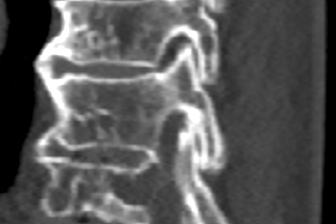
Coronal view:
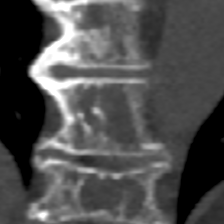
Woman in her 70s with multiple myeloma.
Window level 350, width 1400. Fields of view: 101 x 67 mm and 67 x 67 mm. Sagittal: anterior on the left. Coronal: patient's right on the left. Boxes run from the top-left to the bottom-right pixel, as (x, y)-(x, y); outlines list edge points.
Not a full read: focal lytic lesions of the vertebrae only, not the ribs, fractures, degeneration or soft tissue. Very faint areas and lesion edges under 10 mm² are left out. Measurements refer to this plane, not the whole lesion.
Sagittal and coronal CT close-ups of one vertebra, conventional image; low-dose technique without contrast.
Region: thoracic spine.
The pictures are centered on T10. Neighbors in view: T9 and T11.
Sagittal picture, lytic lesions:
| Label | Size on this cut | Position |
|---|---|---|
| focal osteolytic lesion | 15 mm, about 10 HU inside | seen as 3 separate areas, of which the first was measured, (107, 6)-(142, 54), (140, 31)-(161, 52) and (89, 16)-(106, 35) |
| focal osteolytic lesion | 18 mm, about 50 HU inside | seen as 2 separate areas, of which the first was measured, (96, 85)-(140, 138) and (71, 115)-(113, 142) |
| focal osteolytic lesion | 13 mm, about 30 HU inside | seen as 2 separate areas, of which the first was measured, (52, 169)-(73, 210) and (78, 175)-(93, 200) |
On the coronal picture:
| Label | Size on this cut | Position |
|---|---|---|
| focal osteolytic lesion | 9 mm, about 70 HU inside | (79, 3)-(104, 28) |
| focal osteolytic lesion | 22 mm, about 40 HU inside | outline (116, 83) (122, 87) (125, 94) (135, 131) (134, 142) (128, 144) (115, 141) (107, 133) (107, 108) (99, 96) (90, 108) (90, 112) (96, 117) (95, 124) (87, 122) (84, 113) (77, 106) (84, 90) (93, 87) (102, 89) |
| focal osteolytic lesion | 20 mm, about 20 HU inside | (81, 176)-(145, 216) |